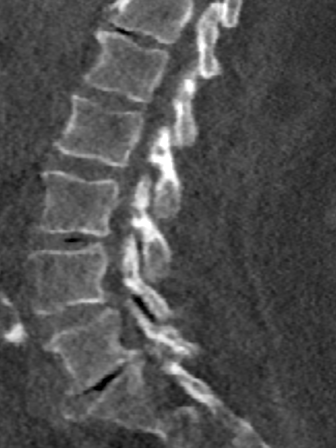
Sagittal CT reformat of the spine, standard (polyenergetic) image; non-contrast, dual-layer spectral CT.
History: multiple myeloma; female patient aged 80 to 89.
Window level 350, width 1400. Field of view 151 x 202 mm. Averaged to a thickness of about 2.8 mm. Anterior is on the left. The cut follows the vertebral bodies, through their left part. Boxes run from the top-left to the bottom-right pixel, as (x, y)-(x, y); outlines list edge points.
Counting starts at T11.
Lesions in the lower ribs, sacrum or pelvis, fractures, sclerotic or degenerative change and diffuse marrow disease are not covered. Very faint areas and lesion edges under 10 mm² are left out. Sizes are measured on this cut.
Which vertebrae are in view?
The image shows T11 to L5.
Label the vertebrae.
T11: (220, 0)-(242, 27); T12: (108, 0)-(220, 77); L1: (83, 29)-(196, 146); L2: (54, 94)-(180, 216); L3: (36, 171)-(171, 277); L4: (30, 233)-(173, 318); L5: (46, 301)-(196, 393)
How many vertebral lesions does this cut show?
One lytic lesion.
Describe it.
5 by 3 mm lytic lesion, at (42, 261)-(49, 271).